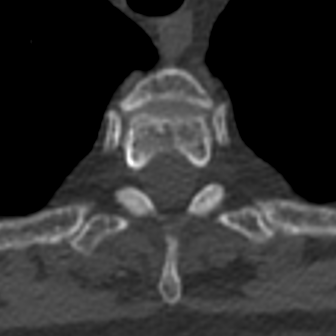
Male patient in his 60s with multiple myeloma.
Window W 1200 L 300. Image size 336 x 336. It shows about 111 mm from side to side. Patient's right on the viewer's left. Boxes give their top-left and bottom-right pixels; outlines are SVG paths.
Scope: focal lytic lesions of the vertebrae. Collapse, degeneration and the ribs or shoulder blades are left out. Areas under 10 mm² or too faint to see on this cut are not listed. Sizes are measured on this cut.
Transverse CT image centered on the spine, virtual monoenergetic reconstruction at 80 keV; low-dose, no contrast.
The slice lies in the thoracic spine.
Recorded lesions:
| Label | Size on this cut | Position |
|---|---|---|
| focal lytic lesion | 5 x 4 mm | x1=179 y1=127 x2=194 y2=139 |